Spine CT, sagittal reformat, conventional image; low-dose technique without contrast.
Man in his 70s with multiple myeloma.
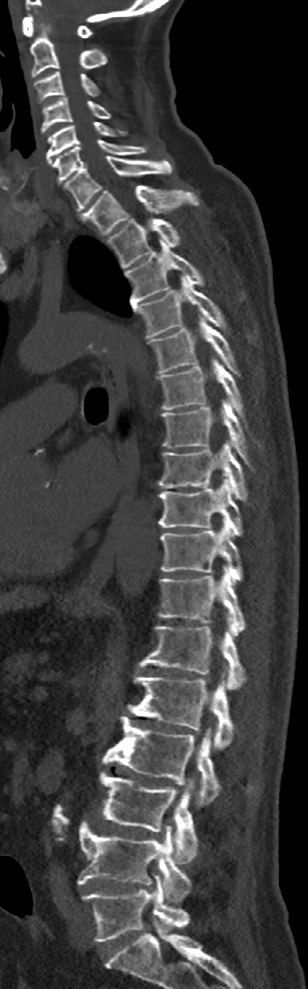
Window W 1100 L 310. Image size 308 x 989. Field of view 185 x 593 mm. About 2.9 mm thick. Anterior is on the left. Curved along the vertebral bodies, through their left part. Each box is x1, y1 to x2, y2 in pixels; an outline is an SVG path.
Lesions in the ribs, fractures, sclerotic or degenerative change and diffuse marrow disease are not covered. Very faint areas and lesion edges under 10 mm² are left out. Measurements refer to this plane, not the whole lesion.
The image shows C1 to L5.
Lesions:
- 0.7 x 0.5 cm focal osteolytic lesion, at x1=97 y1=216 x2=106 y2=225.
- 0.8 x 0.5 cm focal osteolytic lesion, at x1=176 y1=503 x2=184 y2=513.
- 0.5 x 0.3 cm focal osteolytic lesion, at x1=203 y1=562 x2=208 y2=568.
- 0.5 x 0.3 cm focal osteolytic lesion, at x1=131 y1=799 x2=138 y2=804.